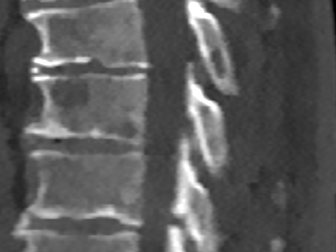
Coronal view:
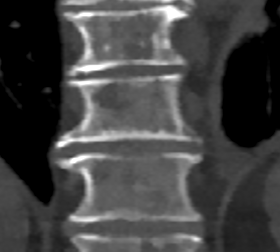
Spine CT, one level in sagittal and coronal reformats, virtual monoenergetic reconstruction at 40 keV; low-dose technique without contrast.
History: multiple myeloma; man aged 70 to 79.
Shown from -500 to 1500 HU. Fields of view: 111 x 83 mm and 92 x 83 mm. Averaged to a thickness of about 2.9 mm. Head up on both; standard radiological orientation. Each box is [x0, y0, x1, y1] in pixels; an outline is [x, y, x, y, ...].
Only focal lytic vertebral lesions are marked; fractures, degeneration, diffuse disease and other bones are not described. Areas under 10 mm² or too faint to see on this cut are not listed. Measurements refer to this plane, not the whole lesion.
Region: thoracic spine.
The pictures are centered on T9. Also in view: T8, T10 and T11.
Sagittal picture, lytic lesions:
[{"label": "lytic lesion", "size": "10 x 8 mm", "location": "[49, 16, 75, 41]"},
{"label": "lytic lesion", "size": "13 x 9 mm", "location": "[52, 81, 88, 109]"},
{"label": "lytic lesion", "size": "6 x 5 mm", "location": "[119, 122, 137, 138]"}]
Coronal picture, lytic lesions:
[{"label": "lytic lesion", "size": "18 x 15 mm", "location": "[109, 15, 157, 59]"},
{"label": "lytic lesion", "size": "13 x 9 mm", "location": "outline [110, 83, 119, 86, 120, 91, 116, 97, 120, 101, 129, 103, 128, 107, 118, 113, 112, 108, 102, 107, 91, 98]"},
{"label": "lytic lesion", "size": "partly visible", "location": "[141, 242, 158, 251]"}]
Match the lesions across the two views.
The lesion at [49, 16, 75, 41] (sagittal) is the one at [109, 15, 157, 59] (coronal): 9 mm front to back, 16 mm side to side, 15 mm tall.
Sagittal [52, 81, 88, 109] matches coronal [91, 83, 129, 113]; AP 12 mm, transverse 13 mm, craniocaudal 10 mm.